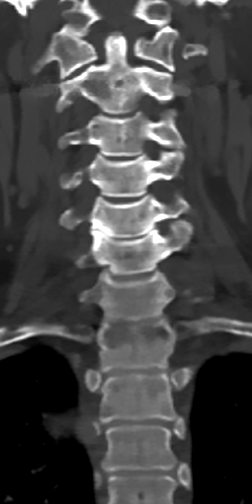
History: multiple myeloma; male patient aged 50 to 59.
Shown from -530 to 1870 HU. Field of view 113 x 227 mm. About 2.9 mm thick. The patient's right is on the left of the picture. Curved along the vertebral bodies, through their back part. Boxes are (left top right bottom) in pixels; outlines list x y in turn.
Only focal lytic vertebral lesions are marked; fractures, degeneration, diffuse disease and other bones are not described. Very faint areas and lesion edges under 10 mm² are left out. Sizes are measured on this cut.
Coronal CT reformat of the spine, 40 keV virtual monoenergetic image; low-dose, no contrast.
Vertebrae in view: C1 to T4.
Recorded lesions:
Lytic lesion, 1.4 x 0.7 cm, outline (85 80 91 83 95 81 97 84 100 81 104 82 104 88 109 92 109 97 104 99 89 91 82 85). 1.4 x 1.1 cm lytic lesion, seen as 2 separate areas, of which the first was measured, outline (121 322 126 322 128 324 127 328 129 331 127 334 131 336 131 339 130 341 122 340 114 347 110 347 108 341 104 338 104 332 107 328 111 328 113 323) and (140 326 168 339).
In all, two lytic lesions on this image.